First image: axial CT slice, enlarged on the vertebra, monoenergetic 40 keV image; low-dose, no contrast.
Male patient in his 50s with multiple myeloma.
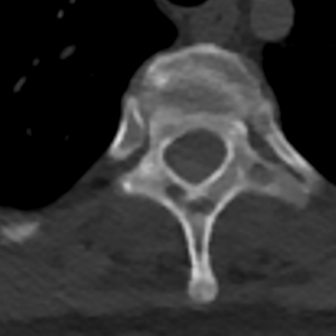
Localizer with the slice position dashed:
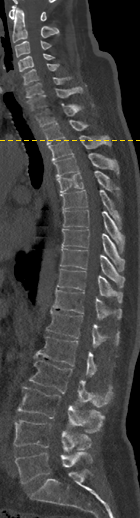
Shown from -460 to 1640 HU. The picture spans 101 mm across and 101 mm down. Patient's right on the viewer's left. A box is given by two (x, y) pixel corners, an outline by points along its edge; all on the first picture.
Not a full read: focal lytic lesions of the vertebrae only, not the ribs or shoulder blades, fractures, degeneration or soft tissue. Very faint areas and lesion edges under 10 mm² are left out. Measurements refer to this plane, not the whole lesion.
Levels in the slice: T2 and T3.
Recorded lesions:
5 by 3 mm lytic lesion, at (166, 186)-(181, 195).
Summary: one lytic lesion.